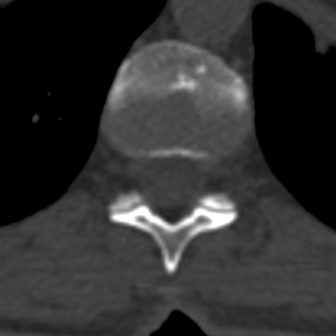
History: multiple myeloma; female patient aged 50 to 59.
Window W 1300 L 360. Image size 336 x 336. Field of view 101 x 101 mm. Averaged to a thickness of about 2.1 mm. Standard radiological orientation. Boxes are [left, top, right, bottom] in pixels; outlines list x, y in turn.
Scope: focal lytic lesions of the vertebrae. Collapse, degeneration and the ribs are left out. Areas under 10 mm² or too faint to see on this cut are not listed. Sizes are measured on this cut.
Transverse CT image centered on the spine, conventional image; non-contrast, dual-layer spectral CT.
Region: thoracic spine.
Levels in the slice: T11 and T12.
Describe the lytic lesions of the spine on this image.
No lytic lesion was outlined on this cut.